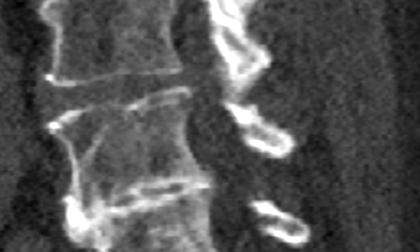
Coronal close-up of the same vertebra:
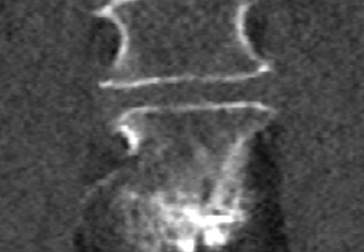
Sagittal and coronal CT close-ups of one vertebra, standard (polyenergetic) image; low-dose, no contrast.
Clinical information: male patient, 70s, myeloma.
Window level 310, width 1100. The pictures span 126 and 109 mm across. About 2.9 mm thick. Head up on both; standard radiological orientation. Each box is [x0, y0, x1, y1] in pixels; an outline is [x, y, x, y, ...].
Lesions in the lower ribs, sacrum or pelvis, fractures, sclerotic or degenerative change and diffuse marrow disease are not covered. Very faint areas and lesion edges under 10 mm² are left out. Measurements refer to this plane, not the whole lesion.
Region: lumbar spine.
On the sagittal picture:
| Label | Size on this cut | Position |
|---|---|---|
| focal lytic lesion | 10 x 5 mm | [94, 34, 113, 65] |
| focal lytic lesion | 11 x 6 mm | [76, 116, 97, 151] |
| focal lytic lesion | 12 x 6 mm | [149, 137, 169, 173] |
| focal lytic lesion | 9 x 6 mm | [128, 221, 146, 247] |
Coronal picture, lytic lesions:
| Finding | Size | Location |
|---|---|---|
| focal lytic lesion | 5 x 4 mm | [128, 156, 140, 171] |
| focal lytic lesion | 21 x 13 mm | outline [164, 112, 177, 116, 190, 112, 201, 114, 212, 128, 211, 146, 197, 142, 187, 126, 183, 136, 189, 153, 181, 154, 180, 145, 166, 135, 167, 125, 159, 119, 148, 118, 149, 114] |
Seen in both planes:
The lesion at [76, 116, 97, 151] (sagittal) is the one at [148, 112, 212, 154] (coronal): 6 mm front to back, 19 mm side to side, 13 mm tall.